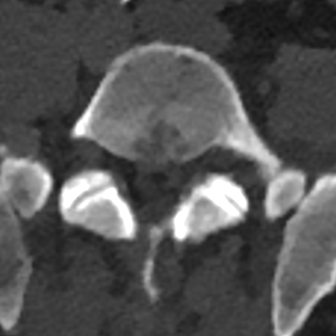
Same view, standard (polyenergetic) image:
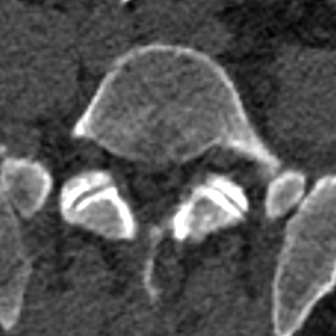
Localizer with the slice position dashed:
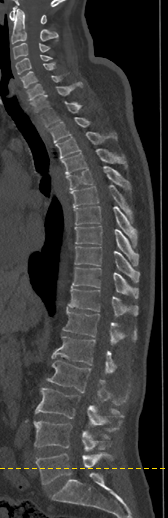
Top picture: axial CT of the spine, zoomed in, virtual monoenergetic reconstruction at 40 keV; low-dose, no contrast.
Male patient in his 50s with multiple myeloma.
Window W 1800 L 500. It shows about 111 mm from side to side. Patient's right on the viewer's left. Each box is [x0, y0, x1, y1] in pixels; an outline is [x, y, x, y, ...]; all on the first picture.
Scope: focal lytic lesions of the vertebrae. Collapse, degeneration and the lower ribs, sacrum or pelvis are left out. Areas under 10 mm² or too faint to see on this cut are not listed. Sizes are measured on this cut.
Level: L5.
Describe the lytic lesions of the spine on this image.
No lytic lesion was outlined on this cut.